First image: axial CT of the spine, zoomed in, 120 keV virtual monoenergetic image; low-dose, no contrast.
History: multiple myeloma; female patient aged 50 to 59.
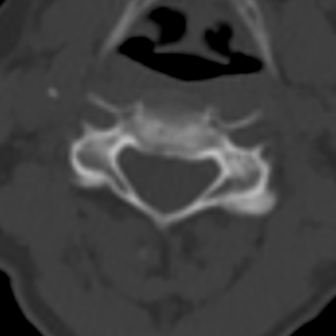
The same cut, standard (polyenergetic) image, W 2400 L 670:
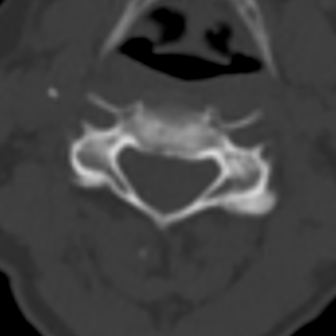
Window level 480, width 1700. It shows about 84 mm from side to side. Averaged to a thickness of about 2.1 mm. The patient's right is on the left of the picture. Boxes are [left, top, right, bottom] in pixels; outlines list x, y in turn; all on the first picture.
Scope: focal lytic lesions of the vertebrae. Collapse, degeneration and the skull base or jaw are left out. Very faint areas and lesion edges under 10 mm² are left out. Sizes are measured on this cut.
Cervical spine.
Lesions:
No lytic lesion was outlined on this cut.